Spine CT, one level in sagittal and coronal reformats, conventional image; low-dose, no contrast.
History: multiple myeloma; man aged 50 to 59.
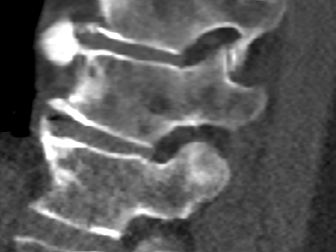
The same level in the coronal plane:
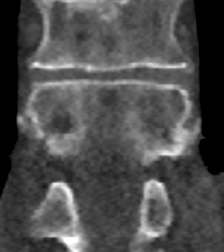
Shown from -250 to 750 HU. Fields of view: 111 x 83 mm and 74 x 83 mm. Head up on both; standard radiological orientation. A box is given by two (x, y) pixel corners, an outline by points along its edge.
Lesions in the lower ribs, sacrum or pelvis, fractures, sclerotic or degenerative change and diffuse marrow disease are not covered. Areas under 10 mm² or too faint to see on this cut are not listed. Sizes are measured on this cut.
Region: thoracic and lumbar spine.
The pictures are centered on T12. Neighbors in view: T11, L1 and L2.
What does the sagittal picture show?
Focal osteolytic lesion, partly visible, at (153, 0)-(169, 15).
Focal osteolytic lesion, 7 by 6 mm, at (150, 94)-(169, 114).
Focal osteolytic lesion, 4 by 3 mm, at (117, 180)-(129, 190).
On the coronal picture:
Focal osteolytic lesion, 11 by 5 mm, outline (56, 3) (63, 4) (66, 15) (63, 28) (57, 34) (53, 34) (50, 26) (54, 18) (52, 8).
Focal osteolytic lesion, 9 by 7 mm, outline (64, 113) (72, 117) (69, 130) (63, 133) (51, 131) (49, 124) (53, 117) (56, 114) (63, 116).
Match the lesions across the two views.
The lesion at (150, 94)-(169, 114) (sagittal) is the one at (49, 113)-(72, 133) (coronal): 6 mm front to back, 8 mm side to side, 7 mm tall.